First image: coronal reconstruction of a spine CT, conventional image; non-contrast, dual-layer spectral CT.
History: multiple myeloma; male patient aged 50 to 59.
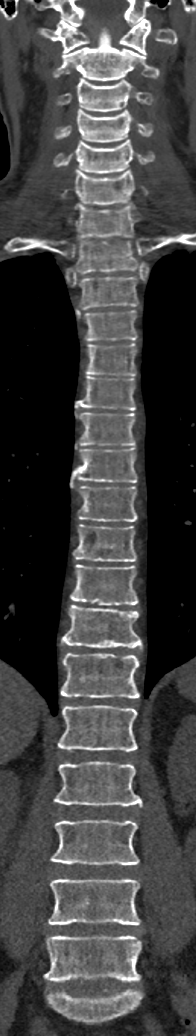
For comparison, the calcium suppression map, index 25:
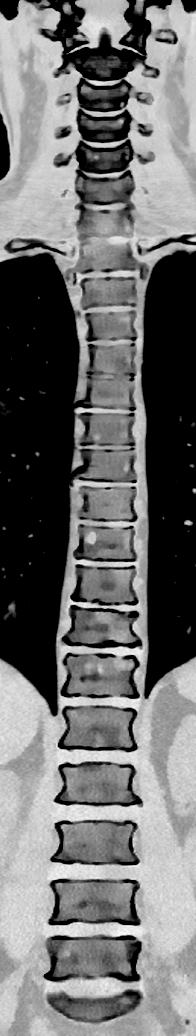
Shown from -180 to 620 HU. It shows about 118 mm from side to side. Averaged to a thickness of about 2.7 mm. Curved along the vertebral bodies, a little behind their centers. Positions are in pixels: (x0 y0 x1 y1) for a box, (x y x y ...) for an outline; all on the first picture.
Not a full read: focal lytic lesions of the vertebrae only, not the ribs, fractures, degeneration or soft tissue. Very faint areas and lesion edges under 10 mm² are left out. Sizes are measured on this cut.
Vertebrae in view: C1 to L5.
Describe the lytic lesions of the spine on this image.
7 mm focal osteolytic lesion, at (78 178 81 189). Focal osteolytic lesion, 6 mm, at (113 182 121 190). Focal osteolytic lesion, 5 mm, at (93 281 96 288). 5 mm focal osteolytic lesion, at (123 463 128 470). Focal osteolytic lesion, 8 mm, at (86 532 95 542). 5 mm focal osteolytic lesion, at (97 666 102 673). Focal osteolytic lesion, 8 mm, at (113 659 123 667). 6 mm focal osteolytic lesion, at (67 777 74 786).
Summary: eight focal osteolytic lesions.